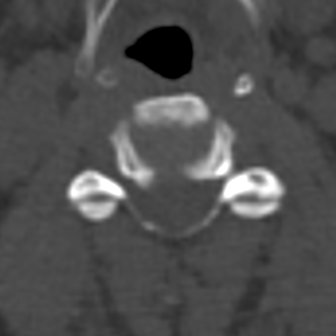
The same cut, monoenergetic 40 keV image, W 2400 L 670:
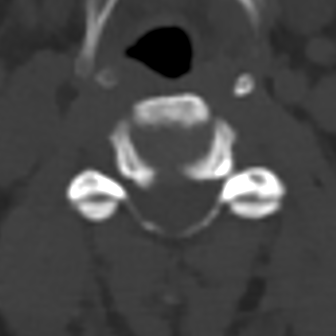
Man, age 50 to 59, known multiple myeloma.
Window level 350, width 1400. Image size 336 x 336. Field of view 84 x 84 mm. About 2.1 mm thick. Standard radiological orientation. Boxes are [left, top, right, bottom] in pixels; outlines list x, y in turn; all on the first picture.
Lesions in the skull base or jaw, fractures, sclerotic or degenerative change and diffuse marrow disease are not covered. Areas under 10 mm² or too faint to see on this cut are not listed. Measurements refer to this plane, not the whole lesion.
Top picture: transverse CT image centered on the spine, standard (polyenergetic) image; non-contrast, dual-layer spectral CT.
Region: cervical spine.
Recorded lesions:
No lytic lesion is recorded on this cut.